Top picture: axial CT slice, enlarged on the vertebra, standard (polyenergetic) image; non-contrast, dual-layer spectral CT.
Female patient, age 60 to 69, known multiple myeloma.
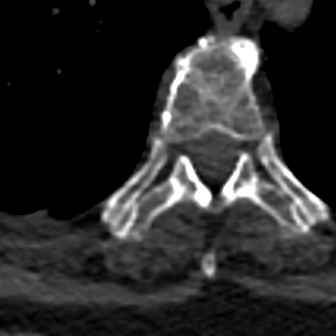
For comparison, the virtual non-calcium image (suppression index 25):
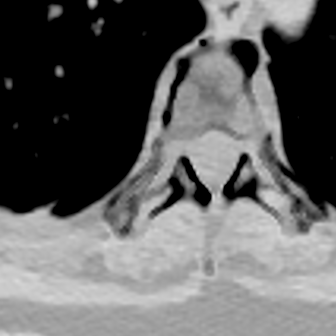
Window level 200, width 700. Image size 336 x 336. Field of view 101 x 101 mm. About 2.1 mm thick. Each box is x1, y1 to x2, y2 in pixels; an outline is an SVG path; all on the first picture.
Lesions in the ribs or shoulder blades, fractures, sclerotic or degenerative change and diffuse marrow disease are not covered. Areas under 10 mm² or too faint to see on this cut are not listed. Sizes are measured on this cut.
Thoracic spine.
Levels in the slice: T3 and T4.
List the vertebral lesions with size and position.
10 mm focal osteolytic lesion, at x1=173 y1=84 x2=198 y2=111.
Total: one focal osteolytic lesion.